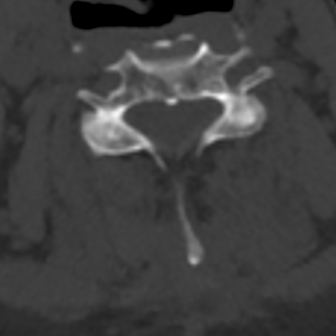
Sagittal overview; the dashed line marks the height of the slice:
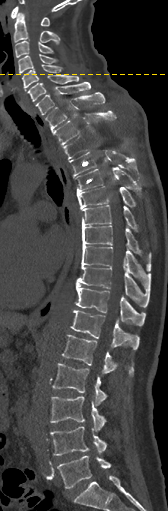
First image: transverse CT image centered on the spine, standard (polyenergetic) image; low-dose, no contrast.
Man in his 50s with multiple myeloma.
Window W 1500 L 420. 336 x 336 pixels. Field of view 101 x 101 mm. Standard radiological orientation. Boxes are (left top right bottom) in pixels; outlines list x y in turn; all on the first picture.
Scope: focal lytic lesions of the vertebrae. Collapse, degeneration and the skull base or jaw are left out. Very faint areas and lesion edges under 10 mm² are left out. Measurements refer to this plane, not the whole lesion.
Levels in the slice: C5 and C6.
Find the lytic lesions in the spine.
0.9 x 0.6 cm lytic lesion, at (126 67 151 91).
Summary: one lytic lesion.